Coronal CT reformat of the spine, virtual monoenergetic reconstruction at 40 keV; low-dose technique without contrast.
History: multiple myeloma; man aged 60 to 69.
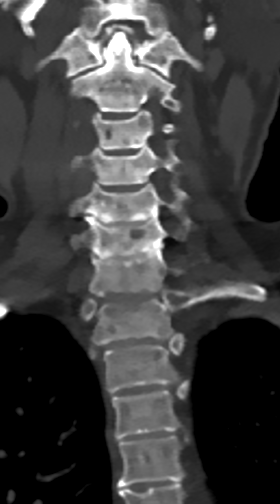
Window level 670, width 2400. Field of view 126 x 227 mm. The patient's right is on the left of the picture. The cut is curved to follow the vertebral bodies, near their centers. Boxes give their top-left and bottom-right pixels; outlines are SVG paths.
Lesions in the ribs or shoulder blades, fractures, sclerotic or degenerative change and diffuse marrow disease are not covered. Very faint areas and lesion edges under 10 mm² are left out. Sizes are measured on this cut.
The image shows C1 to T5.
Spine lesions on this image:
Osteolytic lesion, 6 x 4 mm, at x1=130 y1=230 x2=142 y2=238.